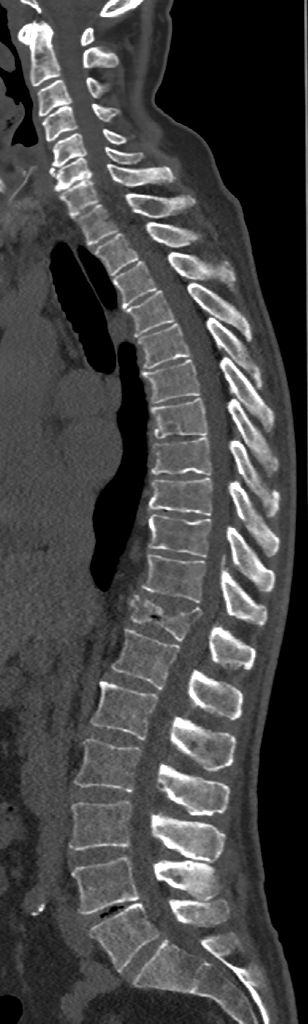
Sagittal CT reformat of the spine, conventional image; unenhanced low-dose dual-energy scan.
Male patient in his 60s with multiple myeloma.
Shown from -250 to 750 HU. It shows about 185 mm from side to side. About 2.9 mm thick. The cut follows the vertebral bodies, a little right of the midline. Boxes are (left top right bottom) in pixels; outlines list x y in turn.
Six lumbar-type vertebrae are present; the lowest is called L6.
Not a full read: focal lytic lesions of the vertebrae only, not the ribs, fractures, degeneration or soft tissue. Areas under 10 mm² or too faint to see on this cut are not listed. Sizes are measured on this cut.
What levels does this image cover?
Levels shown: C1 to L6.
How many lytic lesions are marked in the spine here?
Nine focal lytic lesions.
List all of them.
5 x 3 mm focal lytic lesion, at (36 53 43 59).
4 x 3 mm focal lytic lesion, at (43 92 49 97).
7 x 4 mm focal lytic lesion, at (49 116 58 124).
7 x 4 mm focal lytic lesion, at (59 151 67 160).
10 x 8 mm focal lytic lesion, at (66 191 82 205); mean about 160 HU.
6 x 5 mm focal lytic lesion, in 2 parts (size of the first), (166 424 175 431) and (180 421 184 431).
6 x 5 mm focal lytic lesion, at (157 561 164 570).
8 x 5 mm focal lytic lesion, at (174 585 185 593).
6 x 5 mm focal lytic lesion, at (92 775 100 782).